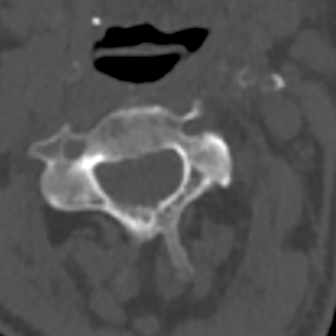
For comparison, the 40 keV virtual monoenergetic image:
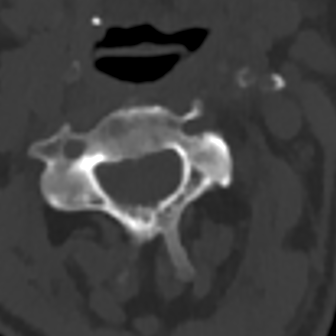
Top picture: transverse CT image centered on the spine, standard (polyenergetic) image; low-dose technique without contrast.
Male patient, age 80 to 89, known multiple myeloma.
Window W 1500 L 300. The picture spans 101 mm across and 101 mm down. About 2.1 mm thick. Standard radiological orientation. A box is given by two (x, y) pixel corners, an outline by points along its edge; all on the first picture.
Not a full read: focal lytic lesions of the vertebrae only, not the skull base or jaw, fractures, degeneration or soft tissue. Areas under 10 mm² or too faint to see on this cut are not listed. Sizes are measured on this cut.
Cervical spine.
The vertebra's cross-section is at (28, 103)-(232, 275).
Findings:
No lytic lesion was outlined on this cut.